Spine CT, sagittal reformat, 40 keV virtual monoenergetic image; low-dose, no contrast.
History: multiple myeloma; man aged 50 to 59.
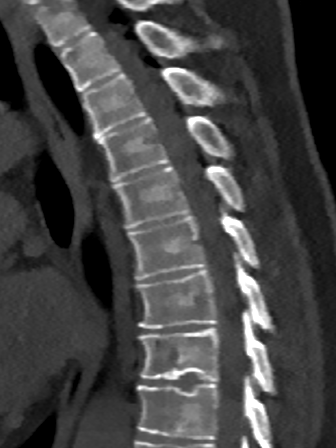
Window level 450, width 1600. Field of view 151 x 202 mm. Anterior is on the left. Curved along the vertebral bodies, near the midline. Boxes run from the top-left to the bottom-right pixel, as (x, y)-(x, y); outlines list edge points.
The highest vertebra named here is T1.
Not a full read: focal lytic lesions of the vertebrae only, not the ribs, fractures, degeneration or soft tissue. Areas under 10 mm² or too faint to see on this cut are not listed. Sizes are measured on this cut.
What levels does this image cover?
Levels shown: T1 to T10.
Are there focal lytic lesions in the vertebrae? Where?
Osteolytic lesion, partly visible, at (43, 0)-(62, 12).
Osteolytic lesion, 0.7 x 0.3 cm, at (206, 136)-(218, 146).
Osteolytic lesion, 0.5 x 0.3 cm, at (172, 187)-(179, 197).
Osteolytic lesion, 0.7 x 0.5 cm, at (194, 295)-(207, 307).
Osteolytic lesion, 1.4 x 0.6 cm, at (152, 352)-(177, 372).